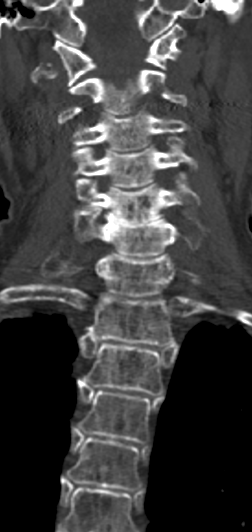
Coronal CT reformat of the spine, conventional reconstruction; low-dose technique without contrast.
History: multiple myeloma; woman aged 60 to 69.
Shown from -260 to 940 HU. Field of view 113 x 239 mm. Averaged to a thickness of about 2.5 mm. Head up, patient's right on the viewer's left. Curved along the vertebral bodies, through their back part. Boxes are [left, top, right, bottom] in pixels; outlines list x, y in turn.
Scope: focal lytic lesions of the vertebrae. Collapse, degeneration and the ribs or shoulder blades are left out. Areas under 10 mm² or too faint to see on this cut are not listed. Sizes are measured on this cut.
Vertebrae in view: C1 to T5.
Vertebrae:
C1: [30, 24, 186, 84]
C2: [58, 70, 186, 122]
C3: [71, 111, 188, 151]
C4: [73, 138, 197, 187]
C5: [75, 176, 199, 221]
C6: [73, 208, 205, 256]
C7: [41, 253, 199, 296]
T1: [91, 295, 171, 346]
T2: [86, 343, 163, 395]
T3: [80, 391, 149, 442]
T4: [70, 438, 138, 489]
T5: [64, 488, 134, 531]
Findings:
| Finding | Size | Location |
|---|---|---|
| osteolytic lesion | 13 x 11 mm | [117, 351, 143, 378] |
| osteolytic lesion | 15 x 9 mm | [80, 495, 110, 514] |